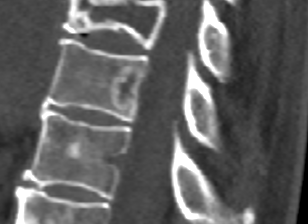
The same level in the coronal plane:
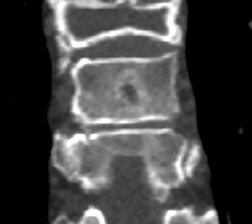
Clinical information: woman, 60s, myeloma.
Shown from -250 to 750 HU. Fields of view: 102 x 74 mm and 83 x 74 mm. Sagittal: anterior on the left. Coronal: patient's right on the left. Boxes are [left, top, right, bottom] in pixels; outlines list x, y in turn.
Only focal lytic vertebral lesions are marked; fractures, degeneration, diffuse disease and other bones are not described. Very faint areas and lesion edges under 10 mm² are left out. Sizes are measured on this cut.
Two enlarged CT reformats of a vertebra, sagittal then coronal, standard (polyenergetic) image; low-dose technique without contrast.
Region: thoracic spine.
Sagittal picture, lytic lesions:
| Label | Size on this cut | Position |
|---|---|---|
| focal lytic lesion | partly shown | outline [82, 0, 86, 0, 93, 6, 120, 6, 130, 3, 138, 6, 151, 6, 155, 9, 155, 17, 150, 31, 144, 36, 135, 27, 115, 18, 96, 21, 90, 15, 90, 11, 82, 6] |
| focal lytic lesion | 1.0 x 0.5 cm | [119, 74, 135, 101] |
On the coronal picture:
| Finding | Size | Location |
|---|---|---|
| focal lytic lesion | 3.3 x 1.0 cm | outline [70, 7, 129, 7, 150, 12, 164, 9, 164, 30, 124, 24, 79, 37, 70, 30, 67, 21, 67, 10] |
| focal lytic lesion | 0.7 x 0.5 cm | [121, 83, 138, 103] |
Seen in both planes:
Sagittal [119, 74, 135, 101] matches coronal [121, 83, 138, 103]; AP 5 mm, transverse 6 mm, craniocaudal 9 mm.